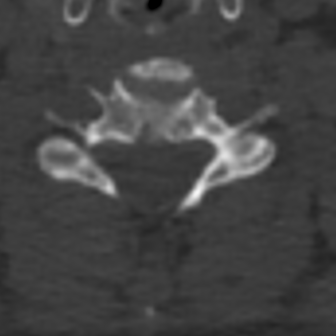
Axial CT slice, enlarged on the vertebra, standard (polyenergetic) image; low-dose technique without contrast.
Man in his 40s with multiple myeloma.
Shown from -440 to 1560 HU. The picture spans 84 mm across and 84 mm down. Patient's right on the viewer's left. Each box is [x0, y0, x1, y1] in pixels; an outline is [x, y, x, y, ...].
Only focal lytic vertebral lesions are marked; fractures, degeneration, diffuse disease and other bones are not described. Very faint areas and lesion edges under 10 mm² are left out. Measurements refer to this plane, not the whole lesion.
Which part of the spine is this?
The slice lies in the cervical spine.
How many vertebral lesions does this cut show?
No focal lytic lesion is marked on this image.